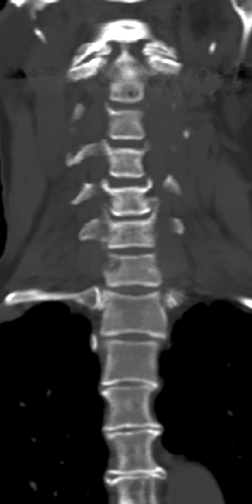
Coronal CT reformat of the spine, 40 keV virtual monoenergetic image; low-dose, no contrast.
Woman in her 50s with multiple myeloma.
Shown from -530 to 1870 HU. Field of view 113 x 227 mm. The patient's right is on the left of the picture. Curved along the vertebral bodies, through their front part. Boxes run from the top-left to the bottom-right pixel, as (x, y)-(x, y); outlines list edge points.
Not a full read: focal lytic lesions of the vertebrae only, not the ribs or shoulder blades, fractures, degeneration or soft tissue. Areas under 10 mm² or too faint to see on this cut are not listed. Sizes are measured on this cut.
Vertebrae in view: C1 to T5.
Vertebrae:
C1: (72, 19)-(175, 63)
C2: (68, 51)-(180, 101)
C3: (75, 105)-(143, 140)
C4: (66, 142)-(143, 177)
C5: (73, 177)-(179, 215)
C6: (79, 213)-(183, 248)
C7: (105, 254)-(160, 286)
T1: (101, 291)-(167, 337)
T2: (103, 340)-(157, 384)
T3: (103, 386)-(158, 429)
T4: (107, 430)-(162, 473)
T5: (108, 474)-(162, 503)
Spine lesions on this image:
| Label | Size on this cut | Position |
|---|---|---|
| focal osteolytic lesion | 5 by 3 mm | (113, 260)-(120, 270) |
| focal osteolytic lesion | 9 by 5 mm | seen as 2 separate areas, of which the first was measured, (129, 481)-(139, 501) and (144, 481)-(149, 498) |